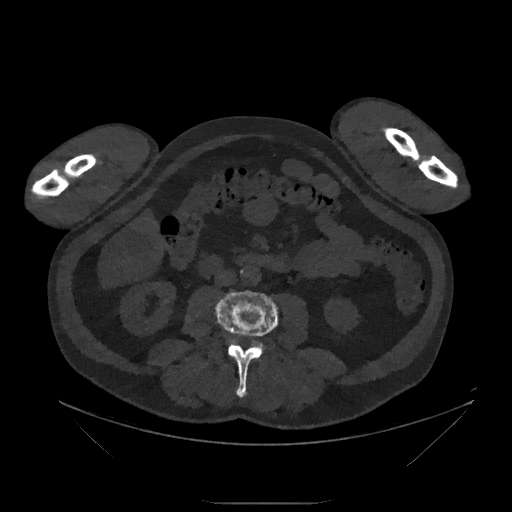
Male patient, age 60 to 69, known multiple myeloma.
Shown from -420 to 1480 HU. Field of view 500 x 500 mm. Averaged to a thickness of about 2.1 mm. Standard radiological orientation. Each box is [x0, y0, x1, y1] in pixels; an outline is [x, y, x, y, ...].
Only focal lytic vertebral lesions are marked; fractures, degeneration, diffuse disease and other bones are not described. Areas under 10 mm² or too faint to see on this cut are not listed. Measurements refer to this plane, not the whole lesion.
Transverse CT image of the body, 40 keV virtual monoenergetic image; unenhanced low-dose dual-energy scan.
Lumbar spine.
The slice passes through L3.
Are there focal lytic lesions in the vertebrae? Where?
1.8 x 1.0 cm focal osteolytic lesion, in 4 parts (size of the first), [264, 305, 274, 321], [246, 296, 252, 302], [261, 325, 266, 331] and [227, 300, 230, 306].
Summary: one focal osteolytic lesion.